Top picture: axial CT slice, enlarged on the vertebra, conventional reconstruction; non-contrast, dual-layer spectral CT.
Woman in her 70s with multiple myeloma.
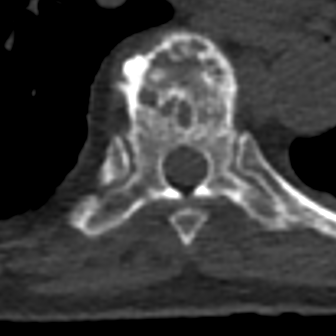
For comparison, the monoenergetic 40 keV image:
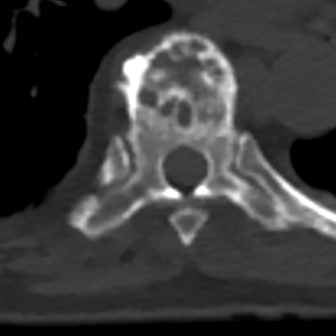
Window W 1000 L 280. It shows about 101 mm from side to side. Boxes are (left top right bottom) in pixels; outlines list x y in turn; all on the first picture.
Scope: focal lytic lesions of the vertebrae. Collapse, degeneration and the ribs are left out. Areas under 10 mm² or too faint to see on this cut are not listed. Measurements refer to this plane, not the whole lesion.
Thoracic spine.
The vertebra's cross-section is at (77 33 285 237).
Findings:
Focal osteolytic lesion, 6 x 4 mm, in 4 parts (size of the first), (178 104 190 123), (142 89 154 106), (185 57 200 72) and (159 102 171 116).
Total: one focal osteolytic lesion.